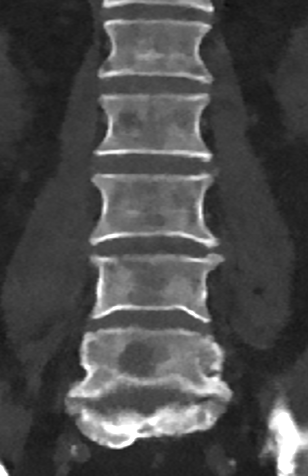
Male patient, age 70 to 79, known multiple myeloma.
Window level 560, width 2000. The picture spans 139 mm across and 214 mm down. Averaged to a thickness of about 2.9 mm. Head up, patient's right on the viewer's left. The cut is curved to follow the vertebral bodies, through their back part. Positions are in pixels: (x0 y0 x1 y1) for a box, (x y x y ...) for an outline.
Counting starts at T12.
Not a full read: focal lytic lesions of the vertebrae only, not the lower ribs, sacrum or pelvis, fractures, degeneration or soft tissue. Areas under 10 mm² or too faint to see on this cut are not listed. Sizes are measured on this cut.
Coronal reconstruction of a spine CT, 40 keV virtual monoenergetic image; non-contrast, dual-layer spectral CT.
The image shows T12 to L5.
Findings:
Focal osteolytic lesion, 7 mm, at (123 116 132 131).
Focal osteolytic lesion, 16 mm, outline (130 343 144 344 148 349 152 350 147 362 149 367 145 369 145 375 137 375 122 369 119 364 121 353).